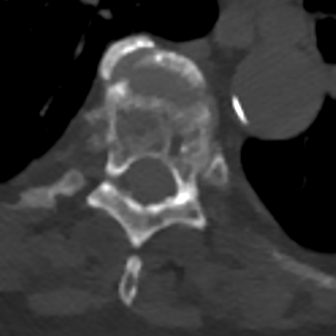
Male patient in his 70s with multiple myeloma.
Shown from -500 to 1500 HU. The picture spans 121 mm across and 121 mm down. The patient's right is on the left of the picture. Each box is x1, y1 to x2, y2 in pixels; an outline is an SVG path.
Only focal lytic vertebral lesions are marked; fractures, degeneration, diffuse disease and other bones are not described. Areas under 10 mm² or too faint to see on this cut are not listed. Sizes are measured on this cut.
Axial CT of the spine, zoomed in, monoenergetic 40 keV image; low-dose technique without contrast.
Region: thoracic spine.
Recorded lesions:
| Label | Size on this cut | Position |
|---|---|---|
| lytic lesion | 9 mm | x1=170 y1=131 x2=183 y2=155 |